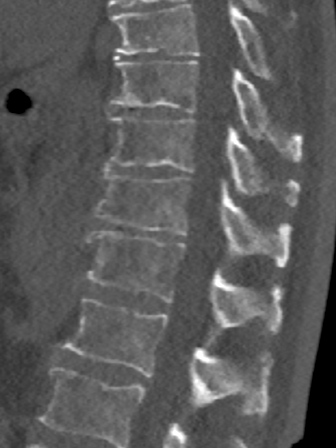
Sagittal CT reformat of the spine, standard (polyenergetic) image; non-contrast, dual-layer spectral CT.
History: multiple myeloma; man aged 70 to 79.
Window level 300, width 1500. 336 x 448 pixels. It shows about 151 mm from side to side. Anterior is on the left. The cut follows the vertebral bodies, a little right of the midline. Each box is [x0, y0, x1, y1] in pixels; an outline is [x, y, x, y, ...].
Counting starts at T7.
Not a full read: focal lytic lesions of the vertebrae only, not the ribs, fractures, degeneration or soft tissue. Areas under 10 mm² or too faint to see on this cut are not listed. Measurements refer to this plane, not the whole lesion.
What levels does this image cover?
The image shows T7 to L2.
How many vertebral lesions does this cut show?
Five lytic lesions.
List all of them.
Lytic lesion, 1.0 x 0.8 cm, at [136, 68, 157, 86]; attenuation near 50 HU.
Lytic lesion, 0.6 x 0.5 cm, at [179, 97, 190, 107].
Lytic lesion, 1.0 x 0.5 cm, at [124, 125, 135, 147].
Lytic lesion, 0.7 x 0.4 cm, at [115, 187, 127, 196].
Lytic lesion, 2.1 x 1.0 cm, outline [131, 243, 138, 247, 136, 258, 132, 259, 129, 256, 125, 256, 122, 259, 123, 261, 118, 265, 118, 274, 114, 279, 103, 278, 102, 276, 105, 272, 104, 268, 107, 263, 112, 263, 116, 260, 115, 252, 117, 247, 128, 247]; attenuation near 60 HU.